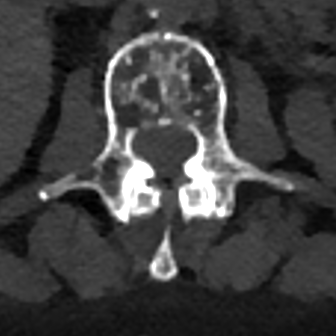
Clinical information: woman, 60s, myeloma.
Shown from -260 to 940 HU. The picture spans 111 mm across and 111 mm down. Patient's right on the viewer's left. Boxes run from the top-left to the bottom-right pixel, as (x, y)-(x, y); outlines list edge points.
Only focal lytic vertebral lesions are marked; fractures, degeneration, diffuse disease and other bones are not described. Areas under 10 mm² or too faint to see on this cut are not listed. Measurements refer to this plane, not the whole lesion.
Transverse CT image centered on the spine, virtual monoenergetic reconstruction at 40 keV; low-dose technique without contrast.
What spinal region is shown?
The slice lies in the lumbar spine.
Levels in the slice: L1 and L2.
Vertebra: (40, 33)-(293, 218).
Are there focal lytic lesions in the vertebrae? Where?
Lytic lesion, 2.7 x 1.8 cm, seen as 4 separate areas, of which the first was measured, outline (136, 48) (148, 48) (149, 59) (139, 76) (119, 85) (116, 91) (119, 101) (122, 104) (134, 102) (143, 110) (157, 112) (158, 105) (138, 90) (151, 75) (157, 78) (160, 100) (169, 114) (152, 121) (142, 121) (136, 127) (123, 127) (117, 122) (117, 114) (111, 104) (111, 76) (119, 64) (132, 63) (132, 52), (183, 51)-(217, 135), (157, 45)-(181, 53) and (173, 77)-(184, 97).